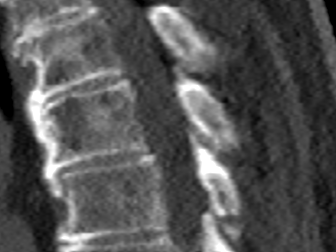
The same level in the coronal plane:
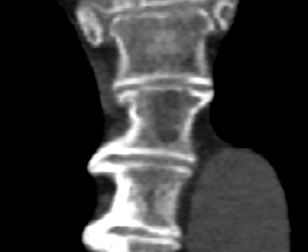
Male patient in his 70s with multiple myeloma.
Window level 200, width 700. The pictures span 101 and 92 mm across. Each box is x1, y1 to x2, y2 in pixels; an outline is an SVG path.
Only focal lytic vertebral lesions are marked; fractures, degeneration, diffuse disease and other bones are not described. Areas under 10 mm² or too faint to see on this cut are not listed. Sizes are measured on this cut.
Spine CT, one level in sagittal and coronal reformats, monoenergetic 120 keV image; low-dose technique without contrast.
The pictures show the thoracic spine.
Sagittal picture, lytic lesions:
Osteolytic lesion, 6 mm, at x1=47 y1=67 x2=65 y2=84. 6 mm osteolytic lesion, at x1=93 y1=35 x2=105 y2=52. 16 mm osteolytic lesion, at x1=54 y1=97 x2=81 y2=150. Osteolytic lesion, 9 mm, at x1=91 y1=208 x2=116 y2=224.
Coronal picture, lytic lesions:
5 mm osteolytic lesion, at x1=182 y1=59 x2=196 y2=71. Osteolytic lesion, 16 mm, at x1=152 y1=90 x2=178 y2=143.
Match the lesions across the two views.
The lesion at x1=54 y1=97 x2=81 y2=150 (sagittal) is the one at x1=152 y1=90 x2=178 y2=143 (coronal): 8 mm front to back, 8 mm side to side, 16 mm tall.